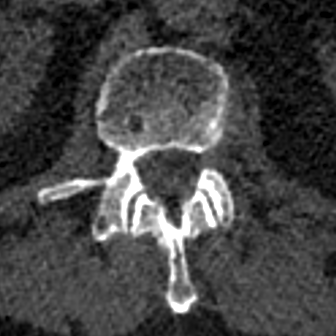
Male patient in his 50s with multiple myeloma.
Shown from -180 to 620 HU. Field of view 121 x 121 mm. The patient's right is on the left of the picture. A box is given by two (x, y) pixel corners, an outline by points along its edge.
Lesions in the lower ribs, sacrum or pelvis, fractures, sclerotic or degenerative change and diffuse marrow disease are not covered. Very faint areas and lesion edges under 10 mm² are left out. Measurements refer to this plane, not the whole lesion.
Axial CT of the spine, zoomed in, conventional image; low-dose, no contrast.
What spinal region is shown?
Lumbar spine.
Levels in the slice: L1 and L2.
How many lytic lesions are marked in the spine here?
Two focal osteolytic lesions.
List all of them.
- Focal osteolytic lesion, 6 mm, at (130, 115)-(140, 130).
- Focal osteolytic lesion, 6 mm, at (134, 76)-(140, 92).